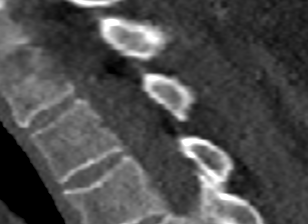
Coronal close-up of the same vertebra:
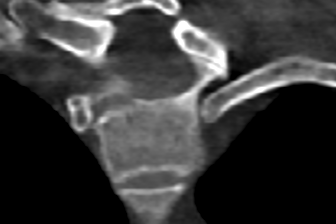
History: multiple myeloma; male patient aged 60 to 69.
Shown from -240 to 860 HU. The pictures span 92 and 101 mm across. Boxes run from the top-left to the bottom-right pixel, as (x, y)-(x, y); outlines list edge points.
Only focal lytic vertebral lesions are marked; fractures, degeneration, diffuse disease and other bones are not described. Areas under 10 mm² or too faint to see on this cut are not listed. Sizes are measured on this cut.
Sagittal and coronal CT close-ups of one vertebra, conventional reconstruction; low-dose technique without contrast.
The pictures show the cervical and thoracic spine.
The pictures are centered on T2. Neighbors in view: C7, T1, T3 and T4.
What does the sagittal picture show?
No lytic lesion was outlined on this cut.
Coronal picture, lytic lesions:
No focal lytic lesion is marked on this image.